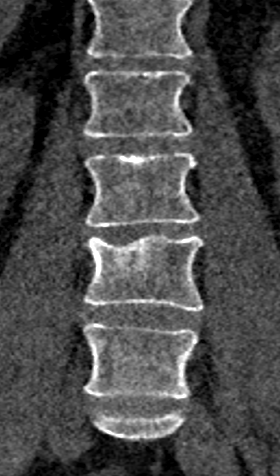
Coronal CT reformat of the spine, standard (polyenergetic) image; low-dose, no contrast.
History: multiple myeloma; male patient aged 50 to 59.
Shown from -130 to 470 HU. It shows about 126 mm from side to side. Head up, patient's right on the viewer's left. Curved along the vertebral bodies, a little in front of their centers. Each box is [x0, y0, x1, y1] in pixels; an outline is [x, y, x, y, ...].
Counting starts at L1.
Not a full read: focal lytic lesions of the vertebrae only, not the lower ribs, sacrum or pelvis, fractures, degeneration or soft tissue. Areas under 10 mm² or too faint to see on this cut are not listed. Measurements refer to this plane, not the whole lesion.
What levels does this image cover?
Levels shown: L1 to L5.
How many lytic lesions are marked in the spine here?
One focal lytic lesion.
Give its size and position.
- Focal lytic lesion, 8 mm, at [103, 361, 110, 377].